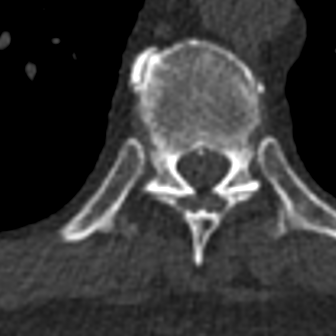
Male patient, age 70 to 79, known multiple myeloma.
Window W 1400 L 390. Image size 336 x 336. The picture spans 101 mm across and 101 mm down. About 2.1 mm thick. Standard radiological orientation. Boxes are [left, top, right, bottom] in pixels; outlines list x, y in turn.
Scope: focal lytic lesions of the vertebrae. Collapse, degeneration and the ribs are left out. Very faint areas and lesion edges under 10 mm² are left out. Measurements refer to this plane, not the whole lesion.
Axial CT slice, enlarged on the vertebra, standard (polyenergetic) image; non-contrast, dual-layer spectral CT.
The slice lies in the thoracic spine.
The vertebra's cross-section is at [125, 41, 286, 235].
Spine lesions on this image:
No lytic lesion was outlined on this cut.